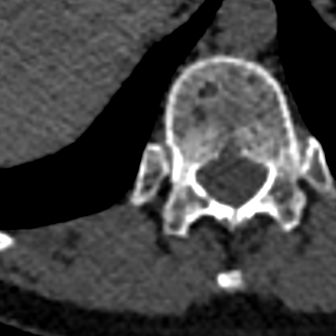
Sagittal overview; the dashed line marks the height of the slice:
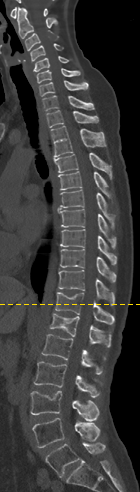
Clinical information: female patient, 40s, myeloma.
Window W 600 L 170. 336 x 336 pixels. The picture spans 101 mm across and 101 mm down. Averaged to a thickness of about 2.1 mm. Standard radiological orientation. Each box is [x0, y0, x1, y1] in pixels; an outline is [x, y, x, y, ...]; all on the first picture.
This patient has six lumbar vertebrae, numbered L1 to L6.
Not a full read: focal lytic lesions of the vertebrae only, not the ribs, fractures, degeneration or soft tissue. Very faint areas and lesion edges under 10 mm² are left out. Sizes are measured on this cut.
Top picture: transverse CT image centered on the spine, conventional image; low-dose, no contrast.
This is T12.
The vertebra's cross-section is at [163, 56, 305, 237].
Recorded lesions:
5 x 4 mm focal osteolytic lesion, at [192, 105, 206, 122].
6 x 4 mm focal osteolytic lesion, at [199, 82, 217, 97].